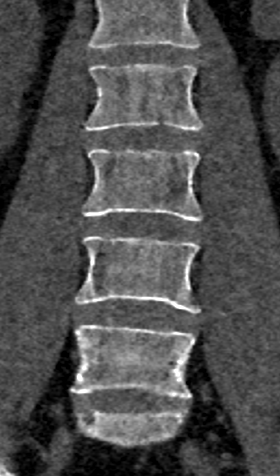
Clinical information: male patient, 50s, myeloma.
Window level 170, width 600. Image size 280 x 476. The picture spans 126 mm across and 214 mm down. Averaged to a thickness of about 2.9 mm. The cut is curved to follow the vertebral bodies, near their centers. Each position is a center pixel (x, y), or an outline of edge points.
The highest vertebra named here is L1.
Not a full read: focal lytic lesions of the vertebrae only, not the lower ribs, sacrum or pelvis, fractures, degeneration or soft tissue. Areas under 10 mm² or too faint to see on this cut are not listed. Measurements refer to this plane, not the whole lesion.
Coronal reconstruction of a spine CT, conventional image; unenhanced low-dose dual-energy scan.
The image shows L1 to L5.
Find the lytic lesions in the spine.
Lytic lesion, 0.9 x 0.6 cm, at center (122, 84). 1.1 x 0.6 cm lytic lesion, at center (108, 170). 1.2 x 0.9 cm lytic lesion, at center (176, 191). Lytic lesion, 1.8 x 0.6 cm, at center (99, 272). Lytic lesion, 0.6 x 0.3 cm, at center (193, 298).
In all, five lytic lesions on this image. Largest: 1.8 x 0.6 cm.